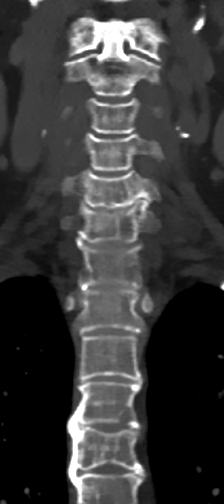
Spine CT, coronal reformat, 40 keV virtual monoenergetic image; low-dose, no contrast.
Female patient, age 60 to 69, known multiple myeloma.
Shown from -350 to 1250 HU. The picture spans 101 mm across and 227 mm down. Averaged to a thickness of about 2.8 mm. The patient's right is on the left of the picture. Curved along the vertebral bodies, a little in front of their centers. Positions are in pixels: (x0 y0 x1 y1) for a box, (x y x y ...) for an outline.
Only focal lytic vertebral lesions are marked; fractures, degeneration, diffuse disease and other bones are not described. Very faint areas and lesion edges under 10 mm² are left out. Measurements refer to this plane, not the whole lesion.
The image shows C1 to T5.
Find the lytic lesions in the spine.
Osteolytic lesion, 1.8 x 0.7 cm, at (88 58 127 74). Osteolytic lesion, 0.5 x 0.3 cm, at (122 106 133 113). Osteolytic lesion, 0.4 x 0.4 cm, at (119 156 127 164). 1.0 x 0.6 cm osteolytic lesion, at (119 217 133 236). 1.2 x 0.7 cm osteolytic lesion, at (117 438 132 463). Osteolytic lesion, partly visible, at (100 497 112 503).
Summary: six osteolytic lesions.